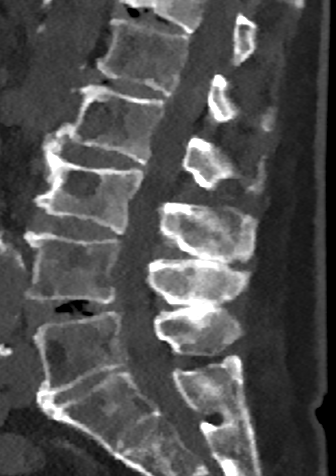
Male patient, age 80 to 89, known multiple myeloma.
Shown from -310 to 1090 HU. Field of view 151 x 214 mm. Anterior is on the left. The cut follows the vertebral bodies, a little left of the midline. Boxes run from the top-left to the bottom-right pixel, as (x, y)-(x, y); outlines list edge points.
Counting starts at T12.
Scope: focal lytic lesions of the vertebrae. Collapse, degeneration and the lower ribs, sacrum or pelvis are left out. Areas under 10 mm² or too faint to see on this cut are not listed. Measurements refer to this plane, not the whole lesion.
Sagittal reconstruction of a spine CT, virtual monoenergetic reconstruction at 40 keV; non-contrast, dual-layer spectral CT.
The image shows T12 to L5.
Findings:
Lytic lesion, 5 x 4 mm, seen as 2 separate areas, of which the first was measured, (128, 37)-(137, 48) and (119, 52)-(127, 63).
Lytic lesion, 26 x 16 mm, at (78, 100)-(127, 139).
Lytic lesion, 18 x 12 mm, at (63, 171)-(99, 197).
Lytic lesion, 5 x 4 mm, at (41, 285)-(51, 294).
Lytic lesion, 14 x 9 mm, at (45, 340)-(66, 369).